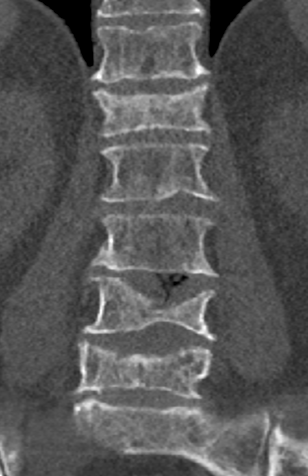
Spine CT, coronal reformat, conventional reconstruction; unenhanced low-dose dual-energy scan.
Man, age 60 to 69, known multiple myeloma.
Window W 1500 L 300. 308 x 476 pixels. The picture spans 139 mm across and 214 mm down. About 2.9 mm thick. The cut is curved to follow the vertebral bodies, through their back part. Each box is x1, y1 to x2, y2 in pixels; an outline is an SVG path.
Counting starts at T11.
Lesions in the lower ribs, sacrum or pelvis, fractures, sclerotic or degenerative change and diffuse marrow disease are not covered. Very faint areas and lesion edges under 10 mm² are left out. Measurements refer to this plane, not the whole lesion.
Vertebrae in view: T11 to L5.
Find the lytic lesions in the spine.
Focal lytic lesion, 8 x 5 mm, at x1=141 y1=57 x2=154 y2=72.
Focal lytic lesion, 10 x 6 mm, at x1=178 y1=45 x2=192 y2=65.
Focal lytic lesion, 20 x 10 mm, seen as 2 separate areas, of which the first was measured, outline M142 222H156L158 225L157 233L162 242L166 245V252L163 251L158 256L157 263L154 259L150 266L148 248L152 246V236L149 233H139Z and x1=178 y1=219 x2=196 y2=250.
Focal lytic lesion, 13 x 7 mm, at x1=104 y1=299 x2=118 y2=327.